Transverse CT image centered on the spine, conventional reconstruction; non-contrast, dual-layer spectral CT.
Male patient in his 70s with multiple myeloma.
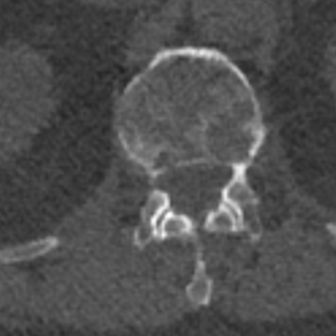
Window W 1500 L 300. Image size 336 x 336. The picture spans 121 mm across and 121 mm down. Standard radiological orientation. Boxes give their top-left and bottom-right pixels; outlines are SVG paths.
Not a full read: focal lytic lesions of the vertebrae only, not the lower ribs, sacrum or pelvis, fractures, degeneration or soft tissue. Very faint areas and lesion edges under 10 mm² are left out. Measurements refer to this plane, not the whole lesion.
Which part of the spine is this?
Thoracic and lumbar spine.
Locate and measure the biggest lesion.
Focal osteolytic lesion, 18 by 13 mm, outline M241 104L250 105V116L246 119H239L236 127L232 129L236 133L242 134L247 139V143L239 148L228 146L225 138L208 134L214 126L221 124L223 117L233 120L238 115Z.
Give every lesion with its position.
Focal osteolytic lesion, 5 by 4 mm, at x1=156 y1=153 x2=169 y2=165.
Focal osteolytic lesion, 6 by 3 mm, at x1=184 y1=142 x2=193 y2=157.
Focal osteolytic lesion, 18 by 13 mm, outline M241 104L250 105V116L246 119H239L236 127L232 129L236 133L242 134L247 139V143L239 148L228 146L225 138L208 134L214 126L221 124L223 117L233 120L238 115Z.